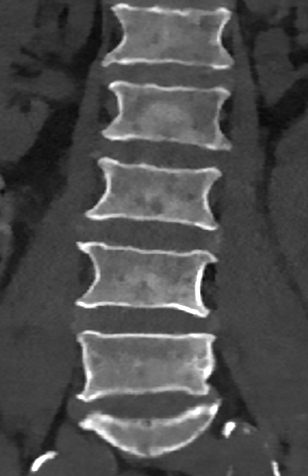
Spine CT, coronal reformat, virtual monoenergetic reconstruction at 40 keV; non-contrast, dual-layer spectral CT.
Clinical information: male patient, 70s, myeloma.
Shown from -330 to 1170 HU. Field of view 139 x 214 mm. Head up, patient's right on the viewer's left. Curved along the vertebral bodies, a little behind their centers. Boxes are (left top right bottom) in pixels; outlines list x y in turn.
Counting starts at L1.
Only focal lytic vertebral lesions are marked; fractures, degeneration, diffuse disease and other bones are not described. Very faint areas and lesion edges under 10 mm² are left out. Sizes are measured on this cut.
Vertebrae in view: L1 to L5.
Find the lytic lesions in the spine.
Lytic lesion, 0.9 x 0.6 cm, at (199 17 218 30).